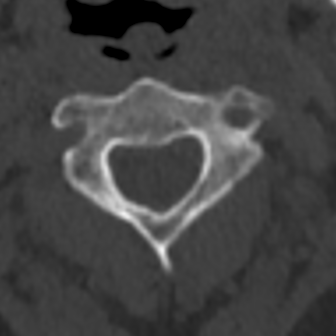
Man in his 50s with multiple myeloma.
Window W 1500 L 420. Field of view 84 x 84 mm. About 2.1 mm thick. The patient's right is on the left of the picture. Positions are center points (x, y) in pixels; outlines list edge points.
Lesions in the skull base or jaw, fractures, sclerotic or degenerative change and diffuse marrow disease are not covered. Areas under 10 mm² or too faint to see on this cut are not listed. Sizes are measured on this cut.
Transverse CT image centered on the spine, standard (polyenergetic) image; non-contrast, dual-layer spectral CT.
The slice passes through C2.
Lesions:
No focal lytic lesion is marked on this image.